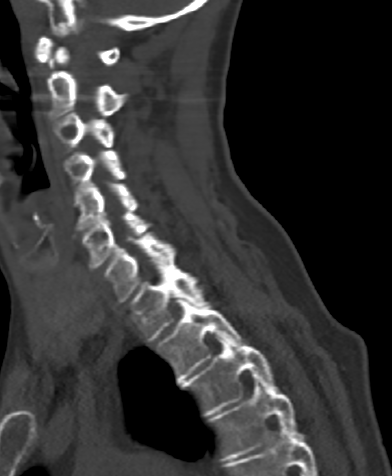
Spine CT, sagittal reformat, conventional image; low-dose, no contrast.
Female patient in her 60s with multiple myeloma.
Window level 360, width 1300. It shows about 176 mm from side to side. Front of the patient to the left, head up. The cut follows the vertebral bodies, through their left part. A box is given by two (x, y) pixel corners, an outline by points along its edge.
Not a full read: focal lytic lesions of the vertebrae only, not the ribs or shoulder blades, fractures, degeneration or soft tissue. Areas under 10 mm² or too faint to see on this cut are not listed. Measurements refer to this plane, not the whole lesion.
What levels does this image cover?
Levels shown: C1 to T5.
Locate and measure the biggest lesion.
Lytic lesion, 10 x 8 mm, at (137, 293)-(153, 314).
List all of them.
Lytic lesion, 7 x 6 mm, at (61, 125)-(75, 138).
Lytic lesion, 7 x 4 mm, at (92, 231)-(106, 240).
Lytic lesion, 10 x 8 mm, at (137, 293)-(153, 314).